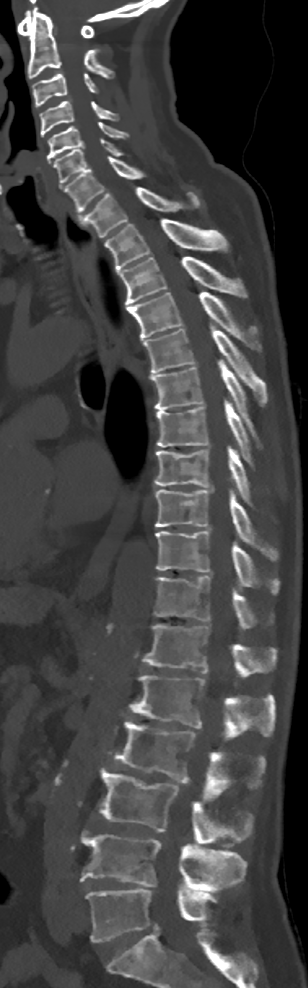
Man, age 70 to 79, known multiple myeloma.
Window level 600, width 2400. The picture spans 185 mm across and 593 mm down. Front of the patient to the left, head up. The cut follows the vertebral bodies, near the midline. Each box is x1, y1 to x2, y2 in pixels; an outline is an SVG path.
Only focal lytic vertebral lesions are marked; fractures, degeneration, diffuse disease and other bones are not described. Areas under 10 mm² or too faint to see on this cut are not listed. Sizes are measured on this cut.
Sagittal CT reformat of the spine, virtual monoenergetic reconstruction at 40 keV; non-contrast, dual-layer spectral CT.
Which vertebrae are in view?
Levels shown: C1 to L5.
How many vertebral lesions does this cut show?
Ten focal lytic lesions.
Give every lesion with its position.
- 0.5 x 0.3 cm focal lytic lesion, at x1=54 y1=144 x2=61 y2=148.
- 0.7 x 0.3 cm focal lytic lesion, at x1=62 y1=167 x2=67 y2=176.
- 0.6 x 0.3 cm focal lytic lesion, at x1=186 y1=389 x2=191 y2=399.
- 0.6 x 0.4 cm focal lytic lesion, at x1=190 y1=379 x2=197 y2=386.
- 0.6 x 0.4 cm focal lytic lesion, at x1=164 y1=461 x2=170 y2=470.
- 0.4 x 0.3 cm focal lytic lesion, at x1=189 y1=458 x2=194 y2=463.
- 0.8 x 0.3 cm focal lytic lesion, at x1=184 y1=509 x2=189 y2=520.
- 1.3 x 1.0 cm focal lytic lesion, at x1=136 y1=733 x2=154 y2=753.
- 0.8 x 0.5 cm focal lytic lesion, at x1=139 y1=860 x2=152 y2=867.
- 0.5 x 0.3 cm focal lytic lesion, at x1=145 y1=845 x2=150 y2=851.